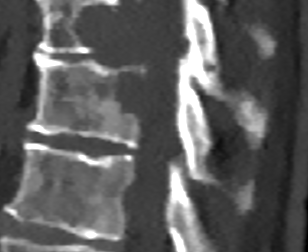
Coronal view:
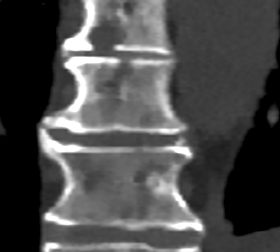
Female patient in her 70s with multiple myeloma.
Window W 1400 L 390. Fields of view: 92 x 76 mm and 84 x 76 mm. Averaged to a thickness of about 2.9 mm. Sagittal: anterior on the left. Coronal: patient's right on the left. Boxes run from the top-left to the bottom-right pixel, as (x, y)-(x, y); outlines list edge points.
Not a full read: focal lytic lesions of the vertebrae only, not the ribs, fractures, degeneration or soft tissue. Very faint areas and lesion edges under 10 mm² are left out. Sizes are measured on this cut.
Two enlarged CT reformats of a vertebra, sagittal then coronal, monoenergetic 40 keV image; non-contrast, dual-layer spectral CT.
The pictures show the thoracic spine.
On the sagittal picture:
- Focal osteolytic lesion, partly visible, seen as 2 separate areas, outline (121, 0) (179, 0) (179, 14) (172, 22) (152, 28) (121, 31) (107, 48) (84, 45) (74, 28) (79, 12) (101, 3) (114, 11) and (50, 22)-(69, 46).
- Focal osteolytic lesion, 10 x 4 mm, at (53, 72)-(68, 106).
- Focal osteolytic lesion, 13 x 8 mm, at (115, 71)-(142, 112).
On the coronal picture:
- Focal osteolytic lesion, 12 x 9 mm, seen as 2 separate areas, of which the first was measured, (90, 17)-(123, 54) and (124, 0)-(134, 13).
- Focal osteolytic lesion, 13 x 8 mm, outline (121, 63) (128, 63) (132, 73) (119, 81) (119, 101) (109, 102) (100, 92) (95, 91) (95, 87) (110, 80) (114, 76) (114, 70).
- Focal osteolytic lesion, 11 x 8 mm, at (75, 159)-(106, 192).
- Focal osteolytic lesion, 7 x 3 mm, seen as 2 separate areas, of which the first was measured, (137, 195)-(148, 217) and (134, 170)-(145, 182).
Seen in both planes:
Sagittal (53, 72)-(68, 106) matches coronal (95, 63)-(132, 103); AP 5 mm, transverse 11 mm, craniocaudal 12 mm.